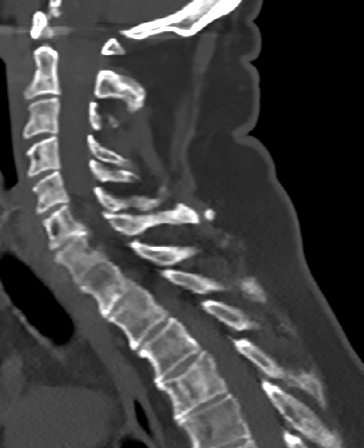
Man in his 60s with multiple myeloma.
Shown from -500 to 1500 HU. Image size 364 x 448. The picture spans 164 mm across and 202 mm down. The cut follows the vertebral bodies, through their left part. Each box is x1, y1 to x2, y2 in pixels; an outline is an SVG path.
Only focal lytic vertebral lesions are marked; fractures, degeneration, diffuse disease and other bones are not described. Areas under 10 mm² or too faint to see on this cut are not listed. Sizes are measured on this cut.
Sagittal CT reformat of the spine, monoenergetic 40 keV image; unenhanced low-dose dual-energy scan.
Levels shown: C1 to T6.
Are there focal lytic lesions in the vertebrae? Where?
7 x 3 mm focal osteolytic lesion, at x1=51 y1=219 x2=58 y2=234. 4 x 3 mm focal osteolytic lesion, at x1=168 y1=330 x2=175 y2=337. 9 x 4 mm focal osteolytic lesion, seen as 2 separate areas, of which the first was measured, x1=185 y1=382 x2=197 y2=397 and x1=167 y1=383 x2=182 y2=399. Focal osteolytic lesion, 5 x 3 mm, at x1=205 y1=427 x2=211 y2=437.
In all, four focal osteolytic lesions on this image. Largest: 9 x 4 mm.